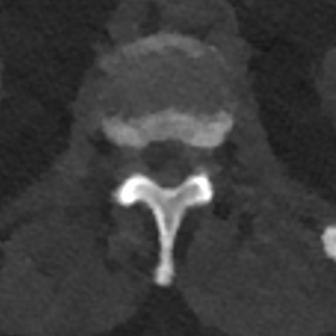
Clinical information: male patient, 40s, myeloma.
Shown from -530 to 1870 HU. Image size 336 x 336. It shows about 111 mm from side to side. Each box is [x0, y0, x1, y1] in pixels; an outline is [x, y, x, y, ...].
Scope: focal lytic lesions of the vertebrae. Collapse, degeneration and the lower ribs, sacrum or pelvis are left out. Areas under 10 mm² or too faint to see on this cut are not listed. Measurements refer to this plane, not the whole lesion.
Axial CT slice, enlarged on the vertebra, 40 keV virtual monoenergetic image; low-dose technique without contrast.
Lumbar spine.
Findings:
No lytic lesion is recorded on this cut.